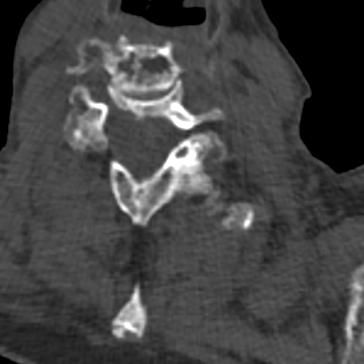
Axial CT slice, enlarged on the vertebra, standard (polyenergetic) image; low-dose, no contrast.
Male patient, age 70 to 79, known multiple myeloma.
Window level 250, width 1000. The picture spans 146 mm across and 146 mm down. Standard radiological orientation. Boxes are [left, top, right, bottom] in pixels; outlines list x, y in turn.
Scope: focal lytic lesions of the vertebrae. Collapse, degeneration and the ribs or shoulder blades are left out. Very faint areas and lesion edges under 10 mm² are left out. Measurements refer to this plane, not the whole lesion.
Region: cervical and thoracic spine.
Levels in the slice: C5, C6, C7 and T1.
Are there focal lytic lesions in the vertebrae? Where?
| Finding | Size | Location |
|---|---|---|
| lytic lesion | 0.8 x 0.6 cm | [118, 54, 134, 74] |
| lytic lesion | 1.1 x 0.6 cm | [142, 57, 169, 73] |
| lytic lesion | 0.5 x 0.3 cm | [76, 98, 85, 109] |